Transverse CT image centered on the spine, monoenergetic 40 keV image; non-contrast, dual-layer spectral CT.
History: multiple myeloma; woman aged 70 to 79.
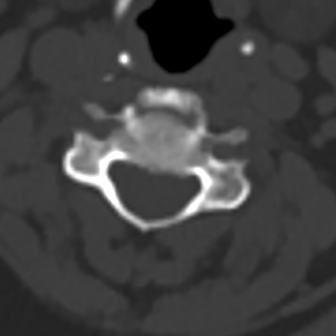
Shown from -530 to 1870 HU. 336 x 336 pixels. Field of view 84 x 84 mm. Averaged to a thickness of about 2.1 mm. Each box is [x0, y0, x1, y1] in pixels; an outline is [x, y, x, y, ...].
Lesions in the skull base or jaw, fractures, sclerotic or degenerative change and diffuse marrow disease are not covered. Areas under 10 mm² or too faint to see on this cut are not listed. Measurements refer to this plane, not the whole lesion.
The slice lies in the cervical spine.
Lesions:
No lytic lesion is recorded on this cut.